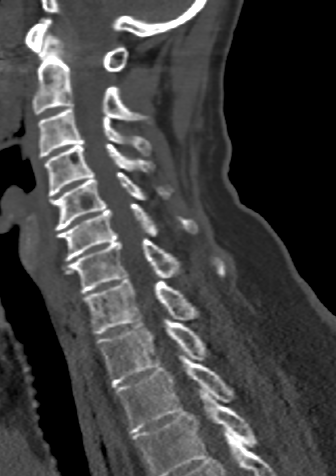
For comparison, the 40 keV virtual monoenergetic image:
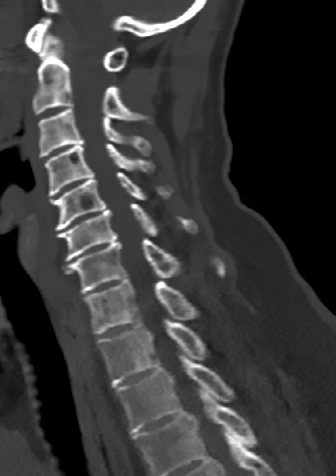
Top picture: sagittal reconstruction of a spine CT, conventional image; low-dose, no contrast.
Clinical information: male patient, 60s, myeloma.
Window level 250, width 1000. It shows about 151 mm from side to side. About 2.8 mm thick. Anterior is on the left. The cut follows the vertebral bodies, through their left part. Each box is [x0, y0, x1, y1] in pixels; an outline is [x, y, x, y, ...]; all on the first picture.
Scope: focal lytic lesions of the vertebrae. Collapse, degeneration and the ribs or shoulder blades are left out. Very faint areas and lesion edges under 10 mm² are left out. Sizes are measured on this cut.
Vertebrae in view: C1 to T5.
Findings:
5 x 3 mm osteolytic lesion, at [44, 72, 50, 83]. 5 x 3 mm osteolytic lesion, at [70, 153, 77, 163]. Osteolytic lesion, 7 x 6 mm, at [80, 195, 92, 209].
In all, three osteolytic lesions on this image. The largest measures 7 x 6 mm.